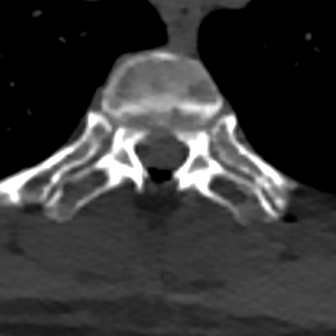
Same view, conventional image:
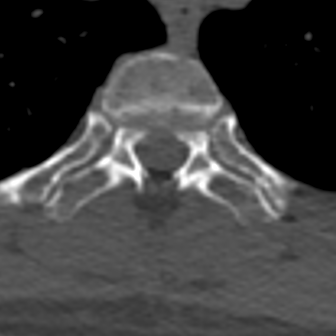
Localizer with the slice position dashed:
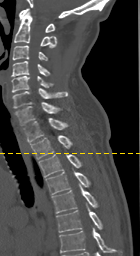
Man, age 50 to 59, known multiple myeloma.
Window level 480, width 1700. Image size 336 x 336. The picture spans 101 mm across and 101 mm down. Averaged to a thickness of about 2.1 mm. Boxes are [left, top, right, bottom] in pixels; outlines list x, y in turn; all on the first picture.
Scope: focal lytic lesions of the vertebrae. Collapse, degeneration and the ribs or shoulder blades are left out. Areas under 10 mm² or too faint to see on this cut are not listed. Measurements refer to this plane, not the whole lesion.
First image: transverse CT image centered on the spine, virtual monoenergetic reconstruction at 40 keV; non-contrast, dual-layer spectral CT.
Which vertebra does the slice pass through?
The slice cuts parts of T2 and T3.
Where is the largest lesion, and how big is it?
10 x 4 mm focal lytic lesion, at [117, 67, 134, 98].
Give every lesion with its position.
10 x 4 mm focal lytic lesion, at [117, 67, 134, 98].
4 x 3 mm focal lytic lesion, at [190, 86, 204, 95].